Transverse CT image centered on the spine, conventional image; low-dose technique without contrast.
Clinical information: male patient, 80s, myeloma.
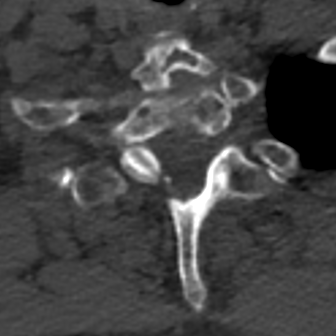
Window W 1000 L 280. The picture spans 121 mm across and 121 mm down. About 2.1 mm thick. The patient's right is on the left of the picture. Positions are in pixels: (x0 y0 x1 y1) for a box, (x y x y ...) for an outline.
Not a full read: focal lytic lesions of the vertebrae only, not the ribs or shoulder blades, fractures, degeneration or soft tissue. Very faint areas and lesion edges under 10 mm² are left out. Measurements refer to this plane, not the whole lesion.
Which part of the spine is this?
Cervical and thoracic spine.
Levels in the slice: C7, T1 and T2.
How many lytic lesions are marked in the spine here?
Three lytic lesions.
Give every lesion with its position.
- Lytic lesion, 11 x 6 mm, at (166 50 195 65).
- Lytic lesion, 5 x 3 mm, seen as 2 separate areas, of which the first was measured, (196 105 206 118) and (212 99 221 109).
- Lytic lesion, 8 x 6 mm, at (231 172 247 190).